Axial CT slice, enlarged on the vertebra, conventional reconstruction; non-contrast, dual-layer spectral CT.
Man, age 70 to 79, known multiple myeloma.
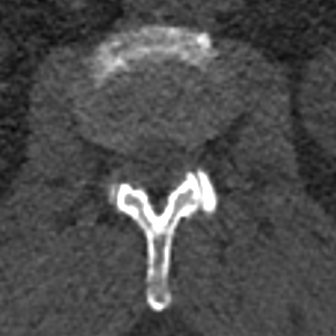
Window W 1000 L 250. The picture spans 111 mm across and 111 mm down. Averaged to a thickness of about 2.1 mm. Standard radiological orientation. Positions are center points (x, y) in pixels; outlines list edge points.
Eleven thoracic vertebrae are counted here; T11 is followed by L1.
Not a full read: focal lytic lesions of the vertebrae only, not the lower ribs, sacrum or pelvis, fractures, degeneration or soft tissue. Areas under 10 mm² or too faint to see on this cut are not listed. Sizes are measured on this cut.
Region: lumbar spine.
The slice cuts parts of L2 and L3.
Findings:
No focal lytic lesion is marked on this image.